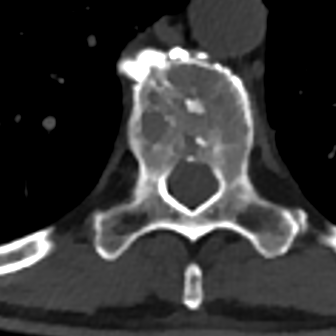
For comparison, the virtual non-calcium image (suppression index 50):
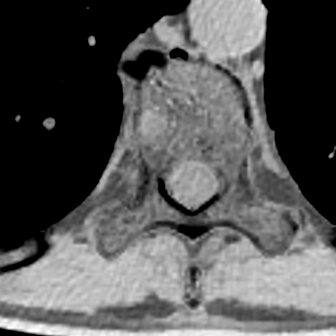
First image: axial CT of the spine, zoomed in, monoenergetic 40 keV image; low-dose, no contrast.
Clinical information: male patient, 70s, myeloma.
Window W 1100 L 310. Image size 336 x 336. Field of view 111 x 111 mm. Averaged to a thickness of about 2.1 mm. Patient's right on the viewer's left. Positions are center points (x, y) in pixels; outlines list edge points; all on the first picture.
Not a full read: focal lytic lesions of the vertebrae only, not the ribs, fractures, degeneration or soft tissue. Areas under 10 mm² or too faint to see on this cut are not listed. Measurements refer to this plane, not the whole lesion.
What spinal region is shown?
Region: thoracic spine.
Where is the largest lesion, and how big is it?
- 10 x 9 mm focal osteolytic lesion, at center (155, 126).